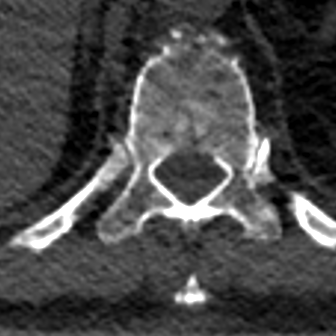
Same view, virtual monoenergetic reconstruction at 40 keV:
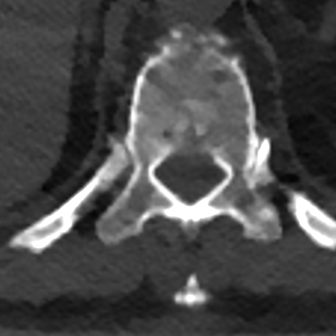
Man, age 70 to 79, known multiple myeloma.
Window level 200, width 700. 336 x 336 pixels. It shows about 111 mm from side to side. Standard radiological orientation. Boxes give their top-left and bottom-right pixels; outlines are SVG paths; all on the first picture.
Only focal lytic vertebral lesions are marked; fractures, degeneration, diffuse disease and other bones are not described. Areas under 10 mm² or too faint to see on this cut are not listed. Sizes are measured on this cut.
Top picture: spine CT, axial close-up, conventional image; low-dose, no contrast.
Thoracic spine.
Levels in the slice: T10 and T11.
Vertebra: x1=98 y1=32 x2=281 y2=241.
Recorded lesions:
| Finding | Size | Location |
|---|---|---|
| focal osteolytic lesion | 7 x 4 mm | x1=211 y1=70 x2=230 y2=83 |